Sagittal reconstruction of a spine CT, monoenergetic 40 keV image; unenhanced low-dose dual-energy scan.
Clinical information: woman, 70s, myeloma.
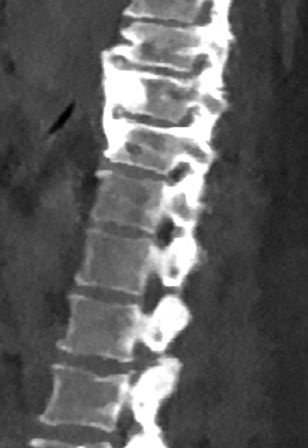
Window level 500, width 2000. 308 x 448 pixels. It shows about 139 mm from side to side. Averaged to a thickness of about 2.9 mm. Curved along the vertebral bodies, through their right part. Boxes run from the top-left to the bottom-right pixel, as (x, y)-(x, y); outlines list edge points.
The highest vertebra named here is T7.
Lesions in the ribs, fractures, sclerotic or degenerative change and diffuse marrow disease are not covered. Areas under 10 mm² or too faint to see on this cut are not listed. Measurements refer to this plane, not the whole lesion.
Levels shown: T7 to L3.
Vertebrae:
T7: (123, 0)-(232, 38); T8: (101, 13)-(228, 86); T9: (103, 67)-(226, 139); T10: (104, 114)-(215, 196); T11: (92, 170)-(204, 258); T12: (76, 230)-(200, 328); L1: (58, 294)-(178, 394); L2: (40, 364)-(163, 447); L3: (30, 435)-(141, 447)
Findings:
0.8 x 0.5 cm lytic lesion, at (141, 43)-(152, 57). Lytic lesion, 0.8 x 0.5 cm, at (166, 88)-(182, 102). 0.8 x 0.4 cm lytic lesion, at (126, 144)-(141, 153).
Summary: three lytic lesions.